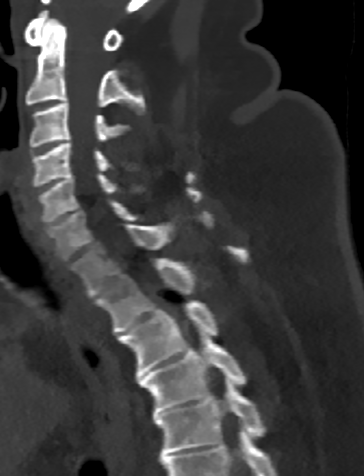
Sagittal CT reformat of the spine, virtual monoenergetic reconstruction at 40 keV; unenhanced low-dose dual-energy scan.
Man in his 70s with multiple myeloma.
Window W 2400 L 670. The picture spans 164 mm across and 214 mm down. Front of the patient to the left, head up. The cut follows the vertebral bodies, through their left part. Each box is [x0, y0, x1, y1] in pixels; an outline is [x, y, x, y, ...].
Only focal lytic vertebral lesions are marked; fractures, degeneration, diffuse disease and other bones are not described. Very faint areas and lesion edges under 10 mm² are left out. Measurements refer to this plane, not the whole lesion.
Vertebrae in view: C1 to T5.
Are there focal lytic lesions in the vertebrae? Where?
No focal lytic lesion is marked on this image.